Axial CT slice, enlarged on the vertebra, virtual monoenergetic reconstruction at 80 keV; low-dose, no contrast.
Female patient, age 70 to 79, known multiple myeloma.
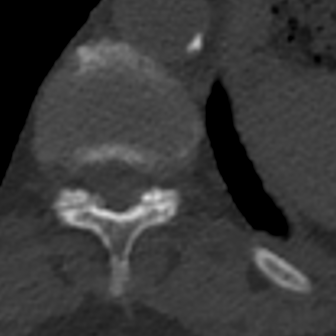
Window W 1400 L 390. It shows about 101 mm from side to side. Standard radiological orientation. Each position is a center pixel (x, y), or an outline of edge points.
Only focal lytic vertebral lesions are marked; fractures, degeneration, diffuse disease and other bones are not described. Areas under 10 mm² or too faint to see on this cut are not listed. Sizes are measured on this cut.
The slice lies in the thoracic spine.
Lesions:
No lytic lesion was outlined on this cut.